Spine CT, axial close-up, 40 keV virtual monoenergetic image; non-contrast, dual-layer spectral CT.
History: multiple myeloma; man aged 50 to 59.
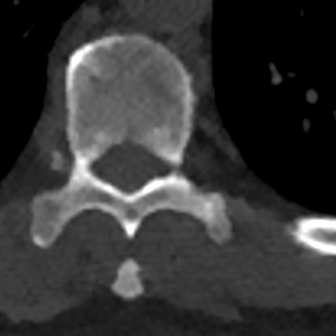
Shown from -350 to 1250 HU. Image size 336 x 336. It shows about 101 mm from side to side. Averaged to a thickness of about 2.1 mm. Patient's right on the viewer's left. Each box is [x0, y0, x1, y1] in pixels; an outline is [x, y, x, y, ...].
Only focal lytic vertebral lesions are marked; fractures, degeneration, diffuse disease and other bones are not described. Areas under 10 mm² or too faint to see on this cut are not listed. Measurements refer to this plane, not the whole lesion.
Region: thoracic spine.
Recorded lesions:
No lytic lesion was outlined on this cut.